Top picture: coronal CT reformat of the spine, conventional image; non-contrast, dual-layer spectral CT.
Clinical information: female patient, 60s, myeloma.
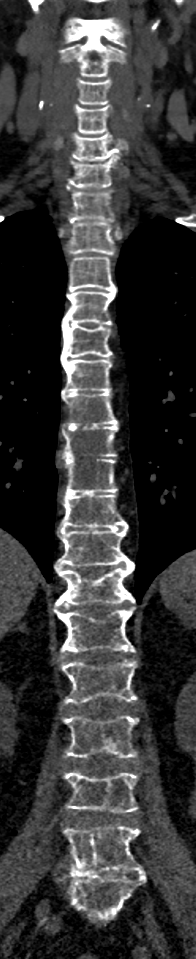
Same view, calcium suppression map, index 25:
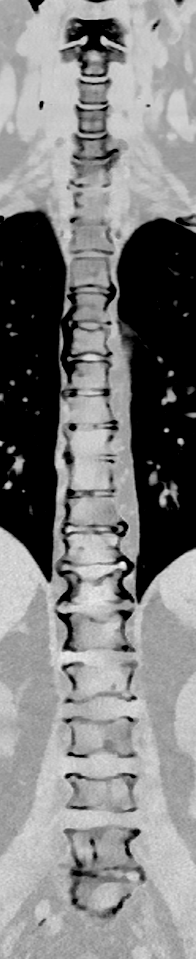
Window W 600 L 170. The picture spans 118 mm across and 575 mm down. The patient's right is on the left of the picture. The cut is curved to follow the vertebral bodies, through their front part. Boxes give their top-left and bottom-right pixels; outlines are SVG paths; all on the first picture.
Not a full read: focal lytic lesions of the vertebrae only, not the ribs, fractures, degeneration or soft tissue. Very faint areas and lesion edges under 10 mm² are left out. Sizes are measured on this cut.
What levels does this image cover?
Vertebrae in view: C1 to L5.
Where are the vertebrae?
C1: x1=68 y1=19 x2=122 y2=44
C2: x1=60 y1=34 x2=124 y2=76
C3: x1=78 y1=79 x2=110 y2=104
C4: x1=75 y1=105 x2=110 y2=134
C5: x1=56 y1=133 x2=127 y2=160
C6: x1=70 y1=154 x2=125 y2=187
C7: x1=68 y1=187 x2=113 y2=219
T1: x1=67 y1=221 x2=115 y2=253
T2: x1=70 y1=257 x2=115 y2=291
T3: x1=63 y1=292 x2=114 y2=324
T4: x1=61 y1=325 x2=111 y2=359
T5: x1=62 y1=360 x2=111 y2=391
T6: x1=64 y1=393 x2=116 y2=427
T7: x1=64 y1=427 x2=116 y2=461
T8: x1=67 y1=460 x2=116 y2=492
T9: x1=60 y1=496 x2=124 y2=533
T10: x1=57 y1=524 x2=132 y2=566
T11: x1=56 y1=565 x2=134 y2=606
T12: x1=56 y1=611 x2=134 y2=651
L1: x1=62 y1=663 x2=136 y2=703
L2: x1=64 y1=717 x2=138 y2=757
L3: x1=65 y1=774 x2=137 y2=812
L4: x1=64 y1=827 x2=145 y2=880
L5: x1=64 y1=874 x2=134 y2=922
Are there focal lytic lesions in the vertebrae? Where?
- 0.7 x 0.6 cm focal osteolytic lesion, at x1=88 y1=51 x2=99 y2=60.
- 0.5 x 0.3 cm focal osteolytic lesion, at x1=95 y1=148 x2=100 y2=155.
- 0.7 x 0.3 cm focal osteolytic lesion, at x1=98 y1=171 x2=103 y2=181.
- 2.0 x 1.2 cm focal osteolytic lesion, at x1=73 y1=332 x2=104 y2=351.
- 2.4 x 1.5 cm focal osteolytic lesion, in 2 parts (size of the first), outline M78 430H106L105 433L107 438L105 440V451L96 454H75L70 443L74 432Z and x1=73 y1=463 x2=97 y2=488.
- 2.0 x 1.4 cm focal osteolytic lesion, at x1=72 y1=499 x2=102 y2=521.
- 2.3 x 1.5 cm focal osteolytic lesion, at x1=73 y1=535 x2=109 y2=560.
- 1.4 x 0.9 cm focal osteolytic lesion, in 2 parts (size of the first), x1=112 y1=779 x2=127 y2=801 and x1=89 y1=782 x2=105 y2=802.
- 1.6 x 0.9 cm focal osteolytic lesion, at x1=75 y1=837 x2=91 y2=859.
- 1.8 x 1.1 cm focal osteolytic lesion, at x1=98 y1=831 x2=118 y2=858.